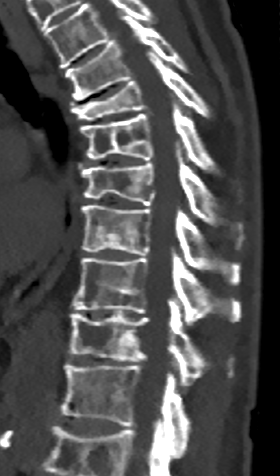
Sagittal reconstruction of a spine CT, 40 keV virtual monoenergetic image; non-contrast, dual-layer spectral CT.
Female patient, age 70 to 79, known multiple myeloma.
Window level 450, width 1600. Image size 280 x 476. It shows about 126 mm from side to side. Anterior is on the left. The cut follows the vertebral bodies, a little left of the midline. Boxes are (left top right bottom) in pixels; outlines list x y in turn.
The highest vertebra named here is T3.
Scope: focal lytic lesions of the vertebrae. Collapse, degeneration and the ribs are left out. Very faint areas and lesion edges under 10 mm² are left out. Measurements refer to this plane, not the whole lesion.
Vertebrae in view: T3 to L1.
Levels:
T3: (26 0 80 29); T4: (44 0 152 66); T5: (65 18 185 100); T6: (72 54 208 120); T7: (81 111 212 168); T8: (83 152 214 219); T9: (83 206 236 281); T10: (74 256 238 321); T11: (72 302 203 383); T12: (61 365 189 457); L1: (44 424 169 475)
Spine lesions on this image:
| Finding | Size | Location |
|---|---|---|
| osteolytic lesion | partly visible | (33 0 52 19) |
| osteolytic lesion | 14 mm | seen as 2 separate areas, of which the first was measured, outline (59 27 64 32 65 37 69 40 67 46 71 56 63 54 59 49 59 45 50 34) and (77 40 84 47) |
| osteolytic lesion | 8 mm | (81 12 93 28) |
| osteolytic lesion | 14 mm | seen as 2 separate areas, of which the first was measured, (117 128 145 144) and (94 130 110 152) |
| osteolytic lesion | 11 mm | seen as 2 separate areas, of which the first was measured, (109 173 131 191) and (96 173 106 184) |
| osteolytic lesion | 5 mm | (142 186 151 195) |
| osteolytic lesion | 5 mm | (139 236 145 247) |
| osteolytic lesion | 18 mm | seen as 2 separate areas, of which the first was measured, (85 262 101 301) and (135 262 142 287) |
| osteolytic lesion | 16 mm | (78 322 112 349) |
| osteolytic lesion | partly visible | seen as 2 separate areas, (87 444 112 475) and (55 440 79 469) |